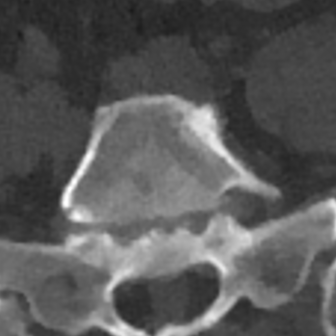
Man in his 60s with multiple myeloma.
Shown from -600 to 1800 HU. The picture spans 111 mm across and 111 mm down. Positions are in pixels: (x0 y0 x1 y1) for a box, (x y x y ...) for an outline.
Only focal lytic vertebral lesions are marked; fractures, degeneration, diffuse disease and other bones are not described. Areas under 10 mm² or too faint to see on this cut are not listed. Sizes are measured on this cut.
Axial CT slice, enlarged on the vertebra, monoenergetic 40 keV image; non-contrast, dual-layer spectral CT.
Lumbar spine.
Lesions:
No lytic lesion is recorded on this cut.